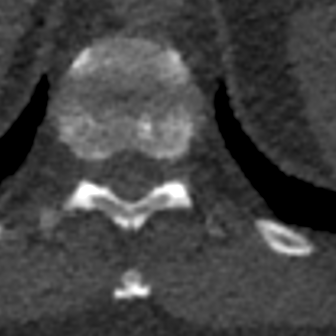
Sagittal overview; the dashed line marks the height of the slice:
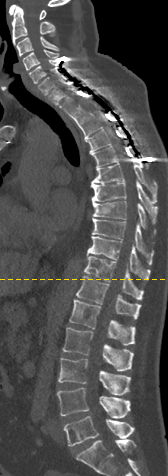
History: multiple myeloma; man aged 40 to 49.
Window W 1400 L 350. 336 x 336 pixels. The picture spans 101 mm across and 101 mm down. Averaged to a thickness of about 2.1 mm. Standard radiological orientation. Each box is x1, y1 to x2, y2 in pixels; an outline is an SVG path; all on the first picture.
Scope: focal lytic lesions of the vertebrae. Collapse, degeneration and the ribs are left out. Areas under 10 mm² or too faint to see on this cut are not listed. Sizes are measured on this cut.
First image: axial CT slice, enlarged on the vertebra, standard (polyenergetic) image; low-dose, no contrast.
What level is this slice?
Levels in the slice: T10, T11 and T12.
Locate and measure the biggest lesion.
No focal lytic lesion is marked on this image.